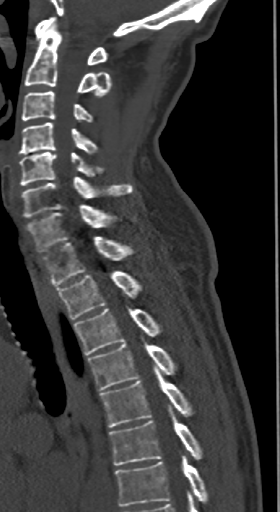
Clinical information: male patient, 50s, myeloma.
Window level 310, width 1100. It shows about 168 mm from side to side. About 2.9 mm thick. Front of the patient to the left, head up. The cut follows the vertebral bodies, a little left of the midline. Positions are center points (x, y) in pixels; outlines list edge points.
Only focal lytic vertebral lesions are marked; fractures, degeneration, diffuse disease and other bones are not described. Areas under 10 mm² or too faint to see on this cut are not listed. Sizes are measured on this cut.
Sagittal CT reformat of the spine, conventional reconstruction; non-contrast, dual-layer spectral CT.
The image shows C1 to T8.
Findings:
6 by 3 mm focal osteolytic lesion, in 2 parts (size of the first), center (50, 73) and center (37, 64).
8 by 5 mm focal osteolytic lesion, at center (29, 165).
18 by 10 mm focal osteolytic lesion, outline (49, 190) (54, 191) (56, 193) (57, 203) (53, 206) (41, 205) (36, 210) (32, 210) (31, 202) (34, 200) (36, 203) (40, 204) (41, 202) (39, 196) (41, 192).
9 by 5 mm focal osteolytic lesion, at center (60, 222).
7 by 5 mm focal osteolytic lesion, at center (62, 264).
8 by 5 mm focal osteolytic lesion, at center (101, 380).
7 by 6 mm focal osteolytic lesion, at center (131, 413).